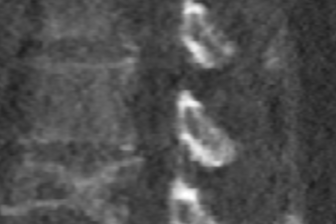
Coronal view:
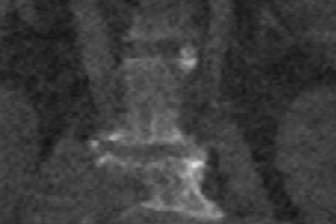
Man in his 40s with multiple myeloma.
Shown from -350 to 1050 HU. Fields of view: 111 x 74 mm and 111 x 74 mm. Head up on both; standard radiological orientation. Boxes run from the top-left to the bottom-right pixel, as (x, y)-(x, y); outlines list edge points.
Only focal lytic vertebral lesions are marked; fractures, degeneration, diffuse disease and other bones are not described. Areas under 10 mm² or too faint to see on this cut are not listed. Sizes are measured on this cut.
Two enlarged CT reformats of a vertebra, sagittal then coronal, standard (polyenergetic) image; low-dose technique without contrast.
Region: thoracic and lumbar spine.
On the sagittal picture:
Osteolytic lesion, 8 mm, at (36, 96)-(53, 116). Osteolytic lesion, 10 mm, at (36, 180)-(65, 198).
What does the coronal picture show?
Osteolytic lesion, 6 mm, at (136, 102)-(150, 118). Osteolytic lesion, 15 mm, at (110, 173)-(150, 205).
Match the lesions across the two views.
The lesion at (36, 96)-(53, 116) (sagittal) is the one at (136, 102)-(150, 118) (coronal): 6 mm front to back, 5 mm side to side, 7 mm tall.
Sagittal (36, 180)-(65, 198) matches coronal (110, 173)-(150, 205); AP 10 mm, transverse 13 mm, craniocaudal 11 mm.